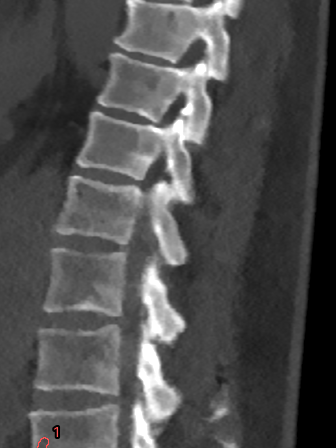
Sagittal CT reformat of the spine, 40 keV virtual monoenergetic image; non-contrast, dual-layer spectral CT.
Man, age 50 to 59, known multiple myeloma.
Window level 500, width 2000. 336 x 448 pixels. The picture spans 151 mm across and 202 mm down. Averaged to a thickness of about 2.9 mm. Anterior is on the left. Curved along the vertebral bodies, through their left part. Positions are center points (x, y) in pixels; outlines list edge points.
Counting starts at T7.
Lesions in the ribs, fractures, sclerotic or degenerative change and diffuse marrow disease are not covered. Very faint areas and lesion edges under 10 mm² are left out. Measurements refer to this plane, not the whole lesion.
Levels shown: T7 to L2.
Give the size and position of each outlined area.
1. Focal lytic lesion, partly visible, at center (42, 442).